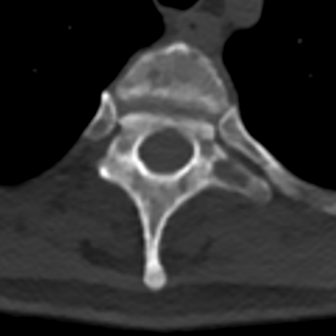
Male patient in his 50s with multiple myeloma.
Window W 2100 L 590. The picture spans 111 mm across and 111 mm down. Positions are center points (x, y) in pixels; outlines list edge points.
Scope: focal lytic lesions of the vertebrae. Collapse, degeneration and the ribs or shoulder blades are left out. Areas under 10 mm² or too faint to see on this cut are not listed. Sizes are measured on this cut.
Axial CT of the spine, zoomed in, 40 keV virtual monoenergetic image; non-contrast, dual-layer spectral CT.
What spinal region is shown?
The slice lies in the thoracic spine.
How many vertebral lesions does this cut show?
One osteolytic lesion.
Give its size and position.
11 x 5 mm osteolytic lesion, outline (219, 161) (226, 162) (231, 172) (240, 173) (243, 176) (243, 182) (220, 177) (216, 171).